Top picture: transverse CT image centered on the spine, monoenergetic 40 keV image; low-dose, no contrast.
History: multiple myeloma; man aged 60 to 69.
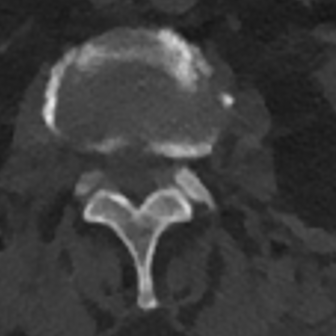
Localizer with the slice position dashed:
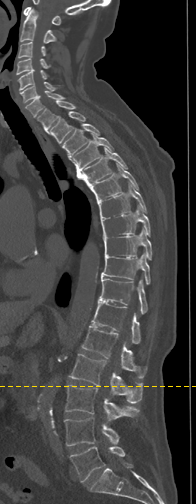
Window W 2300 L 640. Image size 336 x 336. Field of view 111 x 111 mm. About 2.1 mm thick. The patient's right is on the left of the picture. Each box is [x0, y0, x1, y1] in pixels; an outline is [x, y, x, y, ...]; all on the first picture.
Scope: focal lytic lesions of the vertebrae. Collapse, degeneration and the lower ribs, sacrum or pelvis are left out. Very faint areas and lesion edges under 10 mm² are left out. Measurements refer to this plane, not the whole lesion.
The slice cuts parts of L2 and L3.
Recorded lesions:
No lytic lesion was outlined on this cut.